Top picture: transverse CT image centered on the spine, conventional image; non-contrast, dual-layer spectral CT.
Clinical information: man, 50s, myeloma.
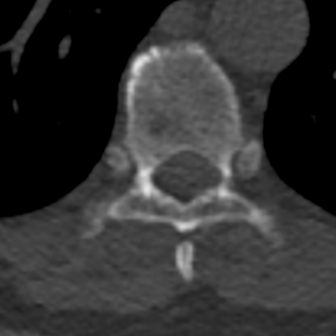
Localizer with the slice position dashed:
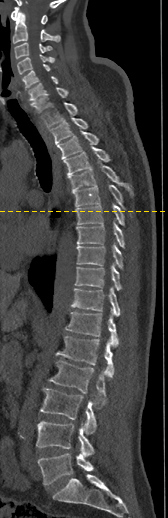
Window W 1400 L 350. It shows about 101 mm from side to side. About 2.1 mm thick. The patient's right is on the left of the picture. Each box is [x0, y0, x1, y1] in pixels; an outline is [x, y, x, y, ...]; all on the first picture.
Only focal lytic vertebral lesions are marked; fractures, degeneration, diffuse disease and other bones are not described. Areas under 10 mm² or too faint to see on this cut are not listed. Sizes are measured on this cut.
The slice cuts parts of T6 and T7.
Vertebra: [82, 43, 279, 241].
Spine lesions on this image:
Osteolytic lesion, 12 by 8 mm, outline [158, 112, 168, 118, 177, 115, 182, 130, 188, 132, 188, 135, 184, 136, 182, 130, 175, 133, 173, 140, 168, 134, 164, 134, 162, 138, 158, 134, 151, 135, 150, 123].
In all, one osteolytic lesion on this image.